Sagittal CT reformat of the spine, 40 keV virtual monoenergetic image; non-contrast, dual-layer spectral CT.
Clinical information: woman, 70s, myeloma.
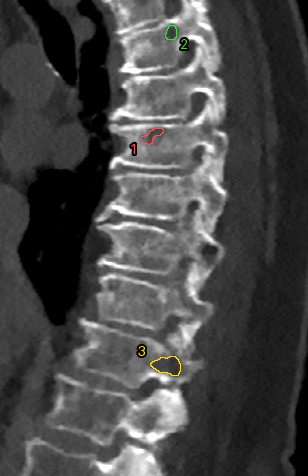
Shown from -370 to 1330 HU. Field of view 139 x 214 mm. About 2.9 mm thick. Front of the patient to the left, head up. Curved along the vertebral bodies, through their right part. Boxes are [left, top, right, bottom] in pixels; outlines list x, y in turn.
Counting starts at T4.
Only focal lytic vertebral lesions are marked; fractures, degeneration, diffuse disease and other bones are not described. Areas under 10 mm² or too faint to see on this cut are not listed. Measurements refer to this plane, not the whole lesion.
The image shows T4 to L1.
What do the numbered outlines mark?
1. 10 x 4 mm focal osteolytic lesion, at [142, 129, 162, 143].
2. 6 x 4 mm focal osteolytic lesion, at [166, 26, 175, 38].
3. Focal osteolytic lesion, 13 x 8 mm, at [151, 357, 179, 374].